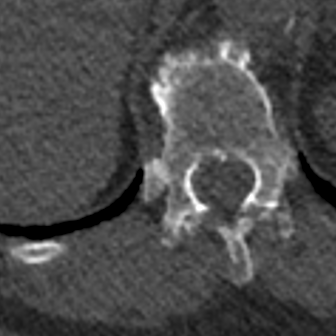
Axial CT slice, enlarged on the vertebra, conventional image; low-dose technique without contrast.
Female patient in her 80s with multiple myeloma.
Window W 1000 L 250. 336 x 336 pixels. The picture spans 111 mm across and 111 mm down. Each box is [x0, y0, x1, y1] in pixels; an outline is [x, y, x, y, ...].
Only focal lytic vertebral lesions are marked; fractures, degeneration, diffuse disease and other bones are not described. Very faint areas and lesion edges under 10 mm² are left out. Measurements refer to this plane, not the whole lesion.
The slice lies in the thoracic spine.
The vertebra's cross-section is at [150, 39, 293, 245].
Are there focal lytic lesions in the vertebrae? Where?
No focal lytic lesion is marked on this image.